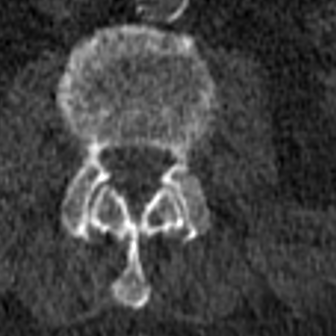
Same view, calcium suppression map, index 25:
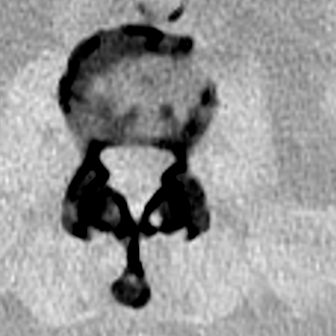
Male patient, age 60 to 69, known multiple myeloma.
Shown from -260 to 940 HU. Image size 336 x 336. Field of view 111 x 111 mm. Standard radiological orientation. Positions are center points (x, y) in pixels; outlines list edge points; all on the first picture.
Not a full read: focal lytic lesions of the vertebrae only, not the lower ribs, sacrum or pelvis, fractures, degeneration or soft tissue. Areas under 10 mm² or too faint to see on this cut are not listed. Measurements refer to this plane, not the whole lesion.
First image: axial CT slice, enlarged on the vertebra, conventional reconstruction; low-dose technique without contrast.
Region: lumbar spine.
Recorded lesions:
Focal lytic lesion, 20 mm, seen as 2 separate areas, of which the first was measured, outline (120, 60) (129, 62) (129, 78) (123, 85) (129, 93) (123, 97) (123, 107) (121, 108) (121, 94) (116, 90) (112, 96) (110, 84) (108, 99) (102, 93) (95, 93) (93, 106) (89, 108) (88, 92) (95, 79) (102, 81) (103, 77) (109, 73) (109, 68) (116, 66) and outline (178, 55) (188, 59) (188, 67) (191, 71) (188, 96) (191, 99) (195, 96) (195, 79) (198, 71) (200, 72) (200, 99) (182, 103) (181, 123) (177, 114) (177, 94) (174, 90) (174, 83) (177, 79) (174, 73) (174, 59).
Summary: one focal lytic lesion.